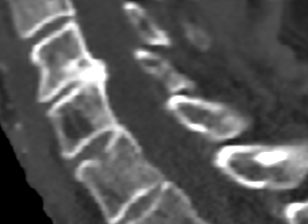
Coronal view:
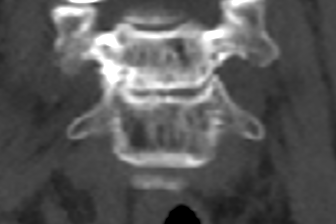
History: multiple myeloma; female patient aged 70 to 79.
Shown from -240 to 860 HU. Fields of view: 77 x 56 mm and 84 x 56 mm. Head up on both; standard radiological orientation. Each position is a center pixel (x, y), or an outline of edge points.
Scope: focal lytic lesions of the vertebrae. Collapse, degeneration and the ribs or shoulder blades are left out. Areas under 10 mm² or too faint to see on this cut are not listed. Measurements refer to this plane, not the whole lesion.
Sagittal and coronal CT close-ups of one vertebra, standard (polyenergetic) image; low-dose technique without contrast.
Region: cervical and thoracic spine.
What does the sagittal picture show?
[{"label": "lytic lesion", "size": "0.9 x 0.7 cm", "location": "center (76, 123)"}]
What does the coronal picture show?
[{"label": "lytic lesion", "size": "1.0 x 0.6 cm", "location": "center (137, 131)"}]
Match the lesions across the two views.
Sagittal center (76, 123) matches coronal center (137, 131); AP 8 mm, transverse 7 mm, craniocaudal 8 mm.